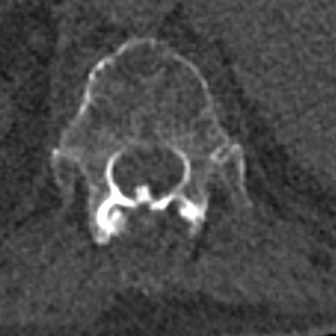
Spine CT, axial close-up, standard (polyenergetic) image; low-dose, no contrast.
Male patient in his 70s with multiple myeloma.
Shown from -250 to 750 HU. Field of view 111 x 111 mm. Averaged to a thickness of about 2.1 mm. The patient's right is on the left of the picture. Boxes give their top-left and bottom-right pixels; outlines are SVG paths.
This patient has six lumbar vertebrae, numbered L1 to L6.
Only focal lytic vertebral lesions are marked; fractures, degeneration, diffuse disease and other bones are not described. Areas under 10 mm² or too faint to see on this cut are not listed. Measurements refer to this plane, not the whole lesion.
The slice lies in the thoracic spine.
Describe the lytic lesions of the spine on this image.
1.5 x 1.1 cm lytic lesion, seen as 2 separate areas, of which the first was measured, x1=113 y1=47 x2=153 y2=81 and outline M165 62L180 63V70L174 73V80L179 86L167 88L162 98L159 99L154 91L163 77Z.
Total: one lytic lesion.